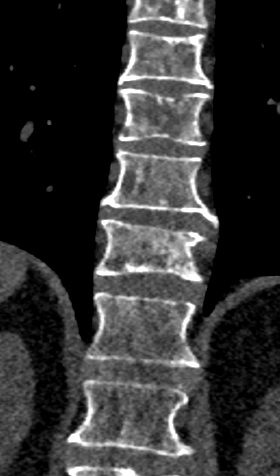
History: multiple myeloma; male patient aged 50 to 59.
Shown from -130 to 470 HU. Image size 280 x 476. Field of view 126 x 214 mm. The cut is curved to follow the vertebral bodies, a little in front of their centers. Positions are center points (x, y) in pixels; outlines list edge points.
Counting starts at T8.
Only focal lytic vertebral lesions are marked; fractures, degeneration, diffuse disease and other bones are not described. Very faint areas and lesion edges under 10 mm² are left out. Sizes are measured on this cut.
Coronal reconstruction of a spine CT, standard (polyenergetic) image; non-contrast, dual-layer spectral CT.
Vertebrae in view: T8 to L3.
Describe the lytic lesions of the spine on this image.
Focal lytic lesion, partly visible, at center (160, 7); attenuation near 90 HU.
Focal lytic lesion, 1.8 x 1.1 cm, seen as 3 separate areas, of which the first was measured, outline (146, 38) (148, 39) (151, 48) (156, 39) (161, 39) (163, 41) (161, 47) (154, 47) (152, 50) (145, 52) (144, 55) (146, 59) (140, 62) (146, 64) (148, 67) (156, 69) (156, 73) (148, 73) (144, 69) (134, 68) (136, 64) (140, 62) (138, 60) (138, 51) (147, 43) (145, 42), center (189, 59) and center (167, 65); attenuation near 90 HU.
Focal lytic lesion, 2.6 x 1.5 cm, outline (147, 96) (154, 97) (159, 105) (163, 105) (165, 101) (171, 103) (170, 105) (179, 114) (188, 112) (190, 118) (186, 119) (180, 126) (181, 132) (178, 136) (169, 138) (170, 136) (167, 133) (160, 132) (160, 129) (155, 125) (149, 124) (145, 117) (134, 114) (133, 107) (143, 106); attenuation near 60 HU.
Focal lytic lesion, 1.4 x 0.6 cm, at center (129, 180); attenuation near 40 HU.
Focal lytic lesion, 1.0 x 0.7 cm, seen as 2 separate areas, of which the first was measured, center (176, 198) and center (139, 189); attenuation near 60 HU.
Focal lytic lesion, 1.0 x 0.7 cm, at center (116, 261); attenuation near 40 HU.
Focal lytic lesion, 1.4 x 0.6 cm, at center (151, 260); attenuation near 70 HU.
Focal lytic lesion, 2.0 x 0.8 cm, at center (113, 415); attenuation near 10 HU.